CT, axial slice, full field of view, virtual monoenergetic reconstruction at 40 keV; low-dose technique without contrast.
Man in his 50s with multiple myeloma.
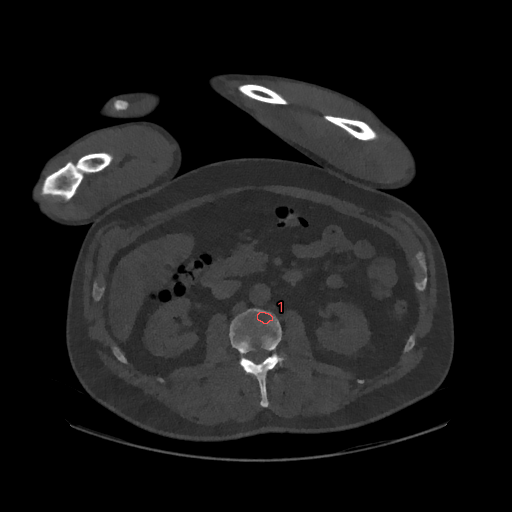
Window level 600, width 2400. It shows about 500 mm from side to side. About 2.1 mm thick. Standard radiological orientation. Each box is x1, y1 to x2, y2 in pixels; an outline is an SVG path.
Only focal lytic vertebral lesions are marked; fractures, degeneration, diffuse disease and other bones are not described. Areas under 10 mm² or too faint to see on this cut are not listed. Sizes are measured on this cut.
The slice lies in the lumbar spine.
The vertebra's cross-section is at x1=230 y1=309 x2=282 y2=406.
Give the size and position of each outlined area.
1. Osteolytic lesion, 14 x 9 mm, at x1=258 y1=313 x2=271 y2=322.